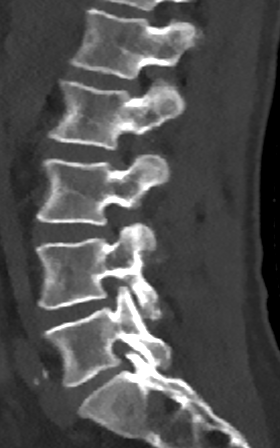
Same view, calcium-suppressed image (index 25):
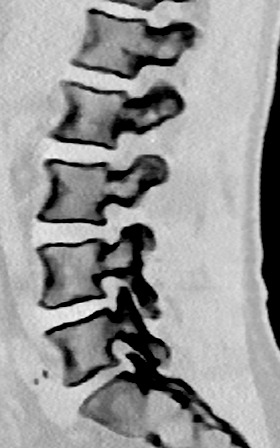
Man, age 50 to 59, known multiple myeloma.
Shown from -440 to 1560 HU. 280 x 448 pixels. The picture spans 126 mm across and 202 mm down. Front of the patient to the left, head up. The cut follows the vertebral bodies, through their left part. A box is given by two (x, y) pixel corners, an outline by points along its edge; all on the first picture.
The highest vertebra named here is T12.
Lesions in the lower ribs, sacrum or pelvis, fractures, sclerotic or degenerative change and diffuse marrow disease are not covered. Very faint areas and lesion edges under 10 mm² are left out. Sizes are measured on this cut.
First image: sagittal reconstruction of a spine CT, monoenergetic 40 keV image; low-dose technique without contrast.
Levels shown: T12 to L5.
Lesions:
5 x 4 mm focal osteolytic lesion, at (117, 33)-(125, 42).
In all, one focal osteolytic lesion on this image.